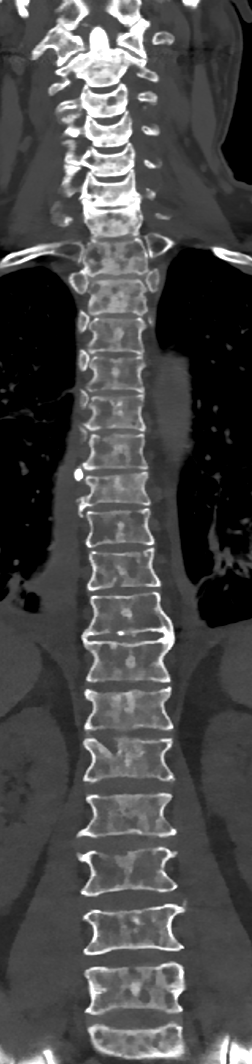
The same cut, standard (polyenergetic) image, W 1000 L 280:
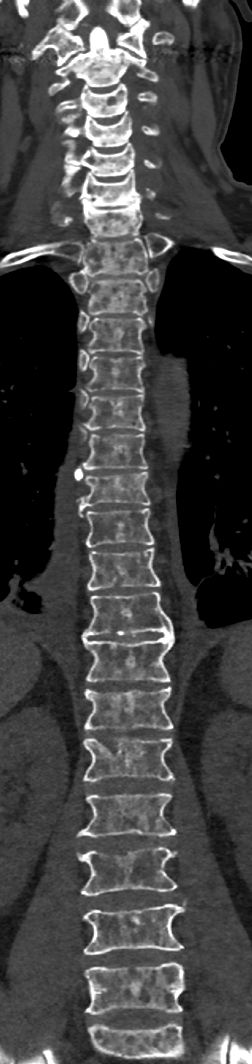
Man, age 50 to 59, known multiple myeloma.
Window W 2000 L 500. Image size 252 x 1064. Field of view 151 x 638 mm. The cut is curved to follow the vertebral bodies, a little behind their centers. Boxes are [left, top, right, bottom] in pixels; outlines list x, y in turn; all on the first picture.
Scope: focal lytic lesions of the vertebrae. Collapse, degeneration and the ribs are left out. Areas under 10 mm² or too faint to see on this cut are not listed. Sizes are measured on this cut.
First image: coronal reconstruction of a spine CT, virtual monoenergetic reconstruction at 40 keV; low-dose, no contrast.
The image shows C1 to L5.
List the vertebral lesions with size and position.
- 7 x 5 mm focal lytic lesion, at [107, 97, 116, 104].
- 5 x 4 mm focal lytic lesion, at [87, 157, 94, 163].
- 5 x 3 mm focal lytic lesion, at [88, 185, 93, 191].
- 5 x 3 mm focal lytic lesion, at [113, 215, 120, 219].
- 9 x 7 mm focal lytic lesion, at [88, 248, 100, 261].
- 7 x 4 mm focal lytic lesion, at [91, 263, 101, 270].
- 7 x 5 mm focal lytic lesion, at [118, 261, 128, 269].
- 12 x 8 mm focal lytic lesion, in 2 parts (size of the first), [126, 244, 144, 257] and [134, 263, 144, 271].
- 7 x 5 mm focal lytic lesion, in 4 parts (size of the first), [88, 284, 99, 292], [130, 289, 139, 298], [111, 287, 118, 292] and [102, 298, 109, 302].
- 17 x 12 mm focal lytic lesion, in 2 parts (size of the first), [92, 324, 112, 347] and [121, 324, 138, 348].
- 15 x 12 mm focal lytic lesion, in 3 parts (size of the first), [118, 364, 140, 386], [101, 360, 111, 376] and [92, 381, 104, 388].
- 15 x 10 mm focal lytic lesion, in 2 parts (size of the first), [95, 400, 111, 424] and [123, 399, 140, 411].
- 12 x 9 mm focal lytic lesion, in 2 parts (size of the first), [94, 440, 112, 455] and [94, 457, 102, 464].
- 17 x 7 mm focal lytic lesion, in 2 parts (size of the first), [130, 438, 141, 464] and [119, 454, 125, 462].
- 8 x 3 mm focal lytic lesion, at [90, 494, 99, 502].
- 7 x 3 mm focal lytic lesion, at [99, 479, 110, 483].
- 23 x 17 mm focal lytic lesion, in 2 parts (size of the first), [91, 515, 120, 543] and [123, 512, 143, 529].
- 12 x 6 mm focal lytic lesion, in 3 parts (size of the first), [127, 558, 137, 577], [106, 562, 116, 573] and [97, 574, 102, 584].
- 31 x 19 mm focal lytic lesion, in 2 parts (size of the first), outline [153, 595, 155, 597, 155, 603, 152, 610, 160, 622, 158, 626, 146, 626, 141, 628, 124, 626, 120, 629, 116, 629, 114, 623, 116, 617, 113, 614, 119, 613, 129, 624, 134, 623, 135, 617, 132, 613, 132, 605, 135, 602, 139, 602, 140, 597] and [99, 599, 115, 613].
- 20 x 14 mm focal lytic lesion, in 2 parts (size of the first), [99, 644, 128, 667] and [136, 644, 161, 667].
- 19 x 9 mm focal lytic lesion, at [91, 697, 110, 725].
- 16 x 9 mm focal lytic lesion, at [136, 695, 160, 709].
- 10 x 7 mm focal lytic lesion, at [96, 760, 109, 773].
- 17 x 14 mm focal lytic lesion, at [143, 743, 166, 767].
- 21 x 10 mm focal lytic lesion, in 3 parts (size of the first), outline [95, 799, 102, 799, 110, 802, 106, 809, 107, 819, 104, 827, 105, 831, 102, 832, 94, 831, 91, 828, 100, 825, 98, 821, 100, 816, 99, 811, 95, 805], [149, 815, 158, 830] and [163, 823, 169, 829].
- 8 x 5 mm focal lytic lesion, at [125, 818, 136, 826].
- 28 x 17 mm focal lytic lesion, in 2 parts (size of the first), outline [145, 851, 150, 851, 152, 855, 155, 855, 158, 851, 164, 851, 166, 854, 161, 859, 160, 866, 153, 878, 154, 884, 143, 884, 144, 882, 142, 880, 131, 882, 129, 875, 133, 872, 135, 861] and [92, 855, 125, 886].
- 6 x 3 mm focal lytic lesion, at [163, 882, 171, 887].
- 15 x 12 mm focal lytic lesion, in 5 parts (size of the first), [99, 916, 119, 936], [140, 915, 153, 925], [153, 933, 165, 946], [126, 918, 135, 929] and [138, 929, 147, 933].
- 14 x 8 mm focal lytic lesion, in 5 parts (size of the first), [138, 982, 153, 1002], [162, 967, 174, 983], [165, 992, 172, 1008], [130, 973, 141, 978] and [123, 989, 131, 996].